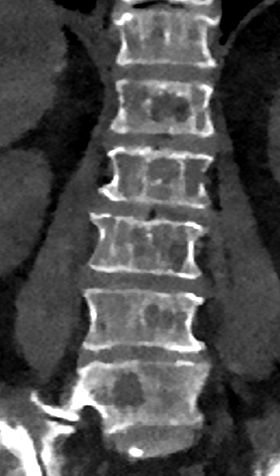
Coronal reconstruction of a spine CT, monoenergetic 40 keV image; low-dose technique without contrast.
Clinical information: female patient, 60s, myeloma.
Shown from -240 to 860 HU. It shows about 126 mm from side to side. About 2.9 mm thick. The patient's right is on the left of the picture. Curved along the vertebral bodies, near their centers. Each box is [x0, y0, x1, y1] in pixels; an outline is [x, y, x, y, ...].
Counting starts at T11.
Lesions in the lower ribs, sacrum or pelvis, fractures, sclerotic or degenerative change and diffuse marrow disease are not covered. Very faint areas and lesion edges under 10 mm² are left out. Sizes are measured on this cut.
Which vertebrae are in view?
The image shows T11 to L5.
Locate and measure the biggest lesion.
Osteolytic lesion, 32 x 15 mm, seen as 3 separate areas, of which the first was measured, outline [129, 85, 145, 88, 147, 96, 141, 102, 141, 107, 147, 114, 150, 113, 153, 106, 152, 97, 161, 95, 164, 90, 175, 97, 184, 99, 188, 104, 186, 119, 177, 121, 173, 115, 170, 115, 160, 121, 155, 121, 139, 119, 138, 115, 129, 116, 127, 109, 122, 105, 124, 88], [194, 90, 202, 103] and [196, 113, 204, 128].
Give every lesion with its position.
Osteolytic lesion, 11 x 6 mm, seen as 2 separate areas, of which the first was measured, [123, 27, 139, 50] and [150, 26, 163, 41].
Osteolytic lesion, 7 x 5 mm, at [187, 24, 197, 39].
Osteolytic lesion, 32 x 15 mm, seen as 3 separate areas, of which the first was measured, outline [129, 85, 145, 88, 147, 96, 141, 102, 141, 107, 147, 114, 150, 113, 153, 106, 152, 97, 161, 95, 164, 90, 175, 97, 184, 99, 188, 104, 186, 119, 177, 121, 173, 115, 170, 115, 160, 121, 155, 121, 139, 119, 138, 115, 129, 116, 127, 109, 122, 105, 124, 88], [194, 90, 202, 103] and [196, 113, 204, 128].
Osteolytic lesion, 16 x 12 mm, seen as 3 separate areas, of which the first was measured, [146, 158, 178, 183], [183, 159, 204, 195] and outline [117, 154, 127, 154, 141, 158, 138, 167, 134, 169, 134, 175, 126, 177, 126, 190, 130, 193, 127, 196, 118, 190, 122, 177, 116, 159].
Osteolytic lesion, 5 x 4 mm, at [158, 188, 167, 198].
Osteolytic lesion, 9 x 5 mm, at [92, 248, 107, 264].
Osteolytic lesion, 6 x 5 mm, at [102, 217, 115, 229].
Osteolytic lesion, 23 x 15 mm, seen as 2 separate areas, of which the first was measured, [153, 226, 186, 272] and [131, 229, 153, 257].
Osteolytic lesion, 22 x 13 mm, at [144, 305, 186, 338].
Osteolytic lesion, 22 x 17 mm, at [96, 371, 145, 408].
Osteolytic lesion, 7 x 5 mm, at [159, 390, 172, 403].